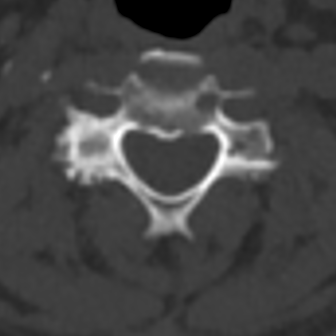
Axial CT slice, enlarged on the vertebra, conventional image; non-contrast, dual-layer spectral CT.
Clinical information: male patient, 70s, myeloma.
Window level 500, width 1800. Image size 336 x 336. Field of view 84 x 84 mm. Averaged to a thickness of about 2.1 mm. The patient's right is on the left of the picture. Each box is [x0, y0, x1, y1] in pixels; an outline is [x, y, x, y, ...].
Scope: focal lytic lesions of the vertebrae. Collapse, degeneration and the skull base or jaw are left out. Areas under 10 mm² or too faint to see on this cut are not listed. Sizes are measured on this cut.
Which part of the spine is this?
Region: cervical spine.
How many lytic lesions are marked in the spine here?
One focal osteolytic lesion.
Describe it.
Focal osteolytic lesion, 5 mm, at [197, 95, 214, 109].